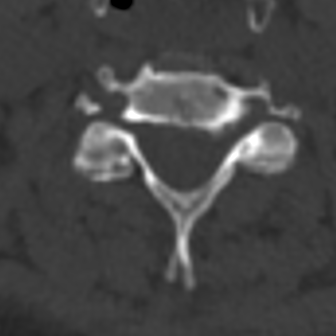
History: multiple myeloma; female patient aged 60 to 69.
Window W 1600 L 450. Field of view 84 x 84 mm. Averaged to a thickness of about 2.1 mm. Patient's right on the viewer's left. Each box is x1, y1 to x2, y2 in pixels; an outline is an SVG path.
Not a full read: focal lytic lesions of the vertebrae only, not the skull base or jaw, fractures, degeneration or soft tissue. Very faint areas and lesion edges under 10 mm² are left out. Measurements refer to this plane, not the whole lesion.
Axial CT slice, enlarged on the vertebra, conventional reconstruction; unenhanced low-dose dual-energy scan.
The slice lies in the cervical spine.
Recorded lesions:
No focal lytic lesion is marked on this image.